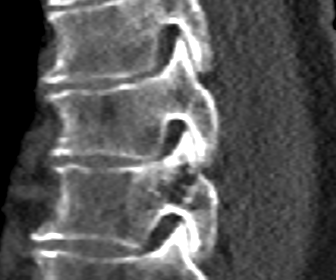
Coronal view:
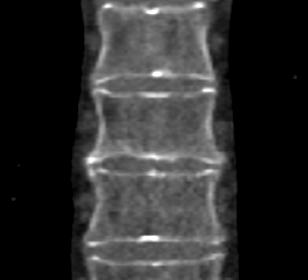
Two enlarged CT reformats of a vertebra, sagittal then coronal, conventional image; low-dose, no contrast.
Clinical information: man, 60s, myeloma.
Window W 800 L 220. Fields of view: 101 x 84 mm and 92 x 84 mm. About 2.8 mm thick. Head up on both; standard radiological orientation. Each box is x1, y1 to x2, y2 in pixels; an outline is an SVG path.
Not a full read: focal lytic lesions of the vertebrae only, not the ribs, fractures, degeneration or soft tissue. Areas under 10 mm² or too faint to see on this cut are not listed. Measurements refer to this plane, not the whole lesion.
The pictures show the thoracic spine.
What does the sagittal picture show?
- 8 by 5 mm focal lytic lesion, at x1=101 y1=96 x2=118 y2=122.
- 6 by 5 mm focal lytic lesion, at x1=142 y1=128 x2=158 y2=145.
- 10 by 6 mm focal lytic lesion, outline M183 176H190L191 179L180 186L182 191L178 202H173L161 188L171 186Z.
- Partly shown focal lytic lesion, at x1=82 y1=264 x2=135 y2=279.
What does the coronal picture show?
- 11 by 5 mm focal lytic lesion, outline M107 10L117 14L120 17L119 24L126 28V40L123 44H112L115 20L106 12Z.
- 8 by 3 mm focal lytic lesion, at x1=165 y1=30 x2=175 y2=54.
- 8 by 5 mm focal lytic lesion, at x1=102 y1=98 x2=117 y2=125.
- Partly shown focal lytic lesion, at x1=97 y1=268 x2=114 y2=279.
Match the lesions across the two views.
The lesion at x1=101 y1=96 x2=118 y2=122 (sagittal) is the one at x1=102 y1=98 x2=117 y2=125 (coronal): 5 mm front to back, 5 mm side to side, 8 mm tall.